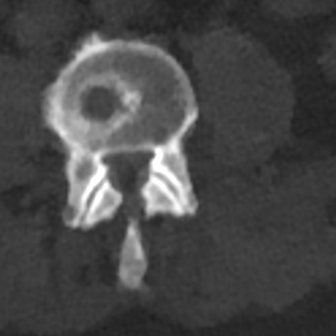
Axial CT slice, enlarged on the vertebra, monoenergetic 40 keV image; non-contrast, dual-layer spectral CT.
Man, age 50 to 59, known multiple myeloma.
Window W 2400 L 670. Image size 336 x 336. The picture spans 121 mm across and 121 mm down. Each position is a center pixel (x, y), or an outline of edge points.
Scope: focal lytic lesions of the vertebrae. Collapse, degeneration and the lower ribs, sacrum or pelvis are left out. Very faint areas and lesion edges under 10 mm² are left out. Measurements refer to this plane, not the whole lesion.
Region: lumbar spine.
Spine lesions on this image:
No focal lytic lesion is marked on this image.